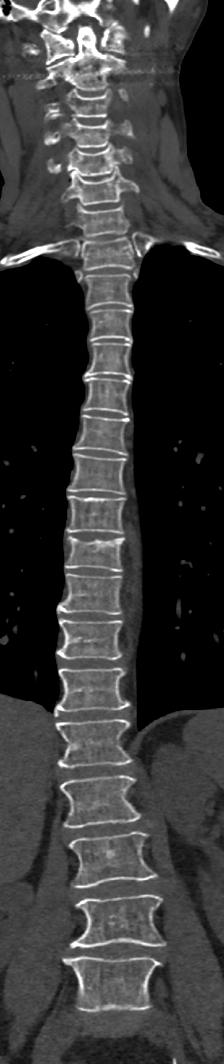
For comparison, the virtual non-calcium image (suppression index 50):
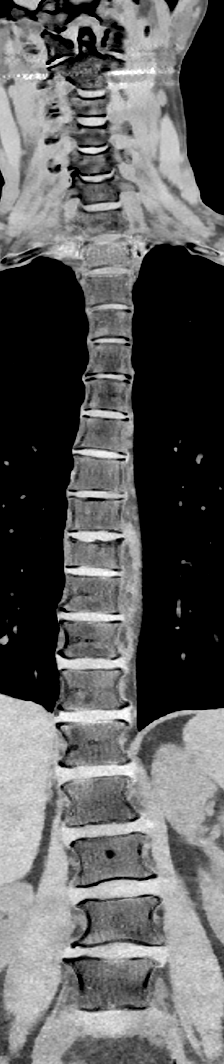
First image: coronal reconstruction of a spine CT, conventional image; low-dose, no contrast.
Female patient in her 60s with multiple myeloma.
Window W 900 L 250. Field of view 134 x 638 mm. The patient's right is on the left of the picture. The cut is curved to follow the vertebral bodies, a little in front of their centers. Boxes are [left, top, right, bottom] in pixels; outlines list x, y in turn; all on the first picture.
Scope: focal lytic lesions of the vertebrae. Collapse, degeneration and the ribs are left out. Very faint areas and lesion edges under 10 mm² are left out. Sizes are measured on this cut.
Vertebrae in view: C1 to L5.
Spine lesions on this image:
Focal osteolytic lesion, 5 mm, at [93, 62, 100, 69].
Focal osteolytic lesion, 9 mm, at [72, 98, 85, 105].
Focal osteolytic lesion, 4 mm, at [113, 286, 119, 291].
Focal osteolytic lesion, 6 mm, at [120, 363, 126, 372].
Focal osteolytic lesion, 4 mm, at [85, 507, 89, 513].
Focal osteolytic lesion, 7 mm, at [125, 837, 132, 847].
Focal osteolytic lesion, 9 mm, at [105, 925, 111, 938].
Focal osteolytic lesion, 7 mm, at [126, 913, 136, 920].